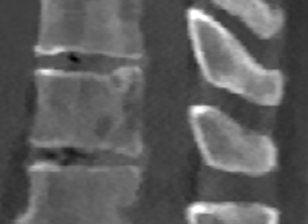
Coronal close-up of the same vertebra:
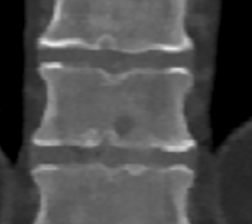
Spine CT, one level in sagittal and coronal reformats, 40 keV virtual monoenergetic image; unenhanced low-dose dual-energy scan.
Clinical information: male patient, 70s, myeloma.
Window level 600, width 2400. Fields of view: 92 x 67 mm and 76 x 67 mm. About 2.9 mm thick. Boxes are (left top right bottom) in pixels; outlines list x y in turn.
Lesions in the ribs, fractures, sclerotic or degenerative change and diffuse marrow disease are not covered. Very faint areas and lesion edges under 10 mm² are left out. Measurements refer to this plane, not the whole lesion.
Thoracic spine.
The pictures are centered on T11. Neighbors in view: T9, T10 and T12.
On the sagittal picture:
Focal osteolytic lesion, 6 by 4 mm, at (94 118 110 136).
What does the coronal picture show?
Focal osteolytic lesion, 6 by 5 mm, at (114 119 134 135).
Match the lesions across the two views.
Sagittal (94 118 110 136) matches coronal (114 119 134 135); AP 5 mm, transverse 6 mm, craniocaudal 6 mm.